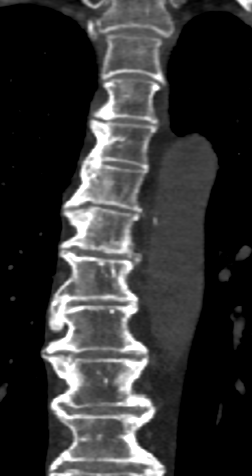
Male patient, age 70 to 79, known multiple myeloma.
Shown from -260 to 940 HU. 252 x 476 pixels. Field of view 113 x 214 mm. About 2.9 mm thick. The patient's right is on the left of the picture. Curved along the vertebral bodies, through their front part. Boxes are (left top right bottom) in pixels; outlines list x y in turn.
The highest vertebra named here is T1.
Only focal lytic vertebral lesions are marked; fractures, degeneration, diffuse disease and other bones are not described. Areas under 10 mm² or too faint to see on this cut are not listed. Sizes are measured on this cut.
Coronal CT reformat of the spine, conventional reconstruction; non-contrast, dual-layer spectral CT.
Levels shown: T1 to T11.
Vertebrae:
T1: (97 0 174 36); T2: (101 35 163 80); T3: (95 79 159 122); T4: (82 121 154 168); T5: (66 163 146 210); T6: (62 208 137 254); T7: (53 252 137 303); T8: (45 306 146 353); T9: (49 356 152 409); T10: (50 409 163 468); T11: (49 469 163 475)
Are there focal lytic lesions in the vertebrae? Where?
14 by 7 mm focal lytic lesion, at (95 267 114 292). 16 by 7 mm focal lytic lesion, at (86 310 120 324). 22 by 17 mm focal lytic lesion, at (82 363 121 401). 15 by 11 mm focal lytic lesion, at (99 420 124 452).
Total: four focal lytic lesions. Largest: 22 by 17 mm.